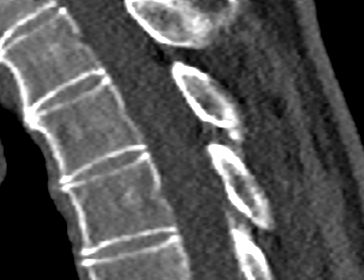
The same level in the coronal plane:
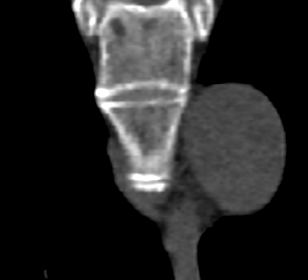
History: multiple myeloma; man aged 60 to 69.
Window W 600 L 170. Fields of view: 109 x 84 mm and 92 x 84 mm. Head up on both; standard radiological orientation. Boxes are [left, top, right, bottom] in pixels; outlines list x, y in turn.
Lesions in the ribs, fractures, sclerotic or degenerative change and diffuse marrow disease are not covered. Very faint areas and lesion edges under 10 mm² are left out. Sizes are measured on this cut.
Spine CT, one level in sagittal and coronal reformats, standard (polyenergetic) image; low-dose, no contrast.
Thoracic spine.
The pictures are centered on T5. Also in view: T3, T4, T6 and T7.
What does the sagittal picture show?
Focal osteolytic lesion, 5 by 4 mm, at [56, 126, 68, 142].
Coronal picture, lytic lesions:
Focal osteolytic lesion, 5 by 4 mm, at [111, 20, 124, 35].
Focal osteolytic lesion, 5 by 4 mm, at [132, 125, 147, 141].
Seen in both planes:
Sagittal [56, 126, 68, 142] matches coronal [132, 125, 147, 141]; AP 4 mm, transverse 5 mm, craniocaudal 5 mm.